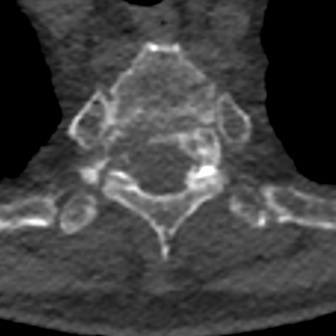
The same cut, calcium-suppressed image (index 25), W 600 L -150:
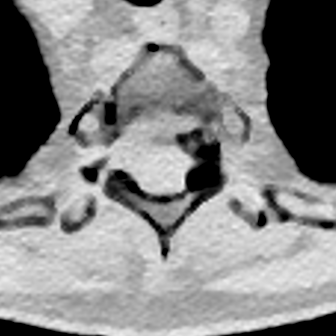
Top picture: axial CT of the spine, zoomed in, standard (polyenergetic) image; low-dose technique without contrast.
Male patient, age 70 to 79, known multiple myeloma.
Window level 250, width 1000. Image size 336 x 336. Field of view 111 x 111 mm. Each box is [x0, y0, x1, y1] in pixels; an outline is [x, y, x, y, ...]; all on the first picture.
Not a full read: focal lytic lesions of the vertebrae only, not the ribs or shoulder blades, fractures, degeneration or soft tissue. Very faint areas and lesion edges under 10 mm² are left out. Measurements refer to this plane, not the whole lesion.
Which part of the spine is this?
The slice lies in the thoracic spine.
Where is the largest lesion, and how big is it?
No lytic lesion was outlined on this cut.